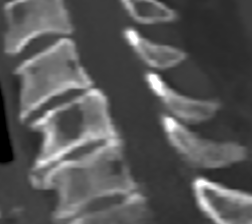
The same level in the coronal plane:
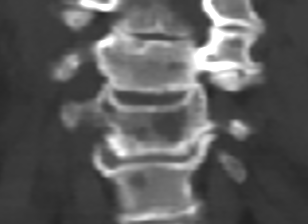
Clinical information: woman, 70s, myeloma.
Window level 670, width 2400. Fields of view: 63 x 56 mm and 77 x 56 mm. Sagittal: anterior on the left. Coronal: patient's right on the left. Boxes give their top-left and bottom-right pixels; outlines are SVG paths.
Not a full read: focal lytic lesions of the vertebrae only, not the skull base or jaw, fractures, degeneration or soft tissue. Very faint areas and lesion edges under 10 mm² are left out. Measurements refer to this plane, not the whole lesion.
Spine CT, one level in sagittal and coronal reformats, virtual monoenergetic reconstruction at 40 keV; unenhanced low-dose dual-energy scan.
The pictures show the cervical spine.
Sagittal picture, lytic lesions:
- 0.8 x 0.6 cm focal osteolytic lesion, at x1=60 y1=107 x2=82 y2=138.
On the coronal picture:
1.0 x 0.8 cm focal osteolytic lesion, at x1=152 y1=106 x2=186 y2=140.
0.5 x 0.3 cm focal osteolytic lesion, at x1=129 y1=173 x2=147 y2=186.
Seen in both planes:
Sagittal x1=60 y1=107 x2=82 y2=138 matches coronal x1=152 y1=106 x2=186 y2=140; AP 6 mm, transverse 9 mm, craniocaudal 9 mm.